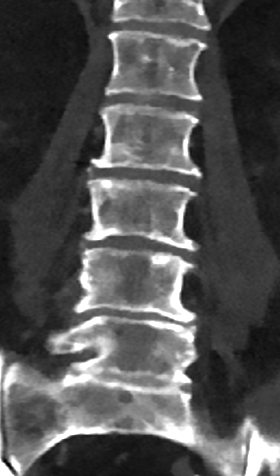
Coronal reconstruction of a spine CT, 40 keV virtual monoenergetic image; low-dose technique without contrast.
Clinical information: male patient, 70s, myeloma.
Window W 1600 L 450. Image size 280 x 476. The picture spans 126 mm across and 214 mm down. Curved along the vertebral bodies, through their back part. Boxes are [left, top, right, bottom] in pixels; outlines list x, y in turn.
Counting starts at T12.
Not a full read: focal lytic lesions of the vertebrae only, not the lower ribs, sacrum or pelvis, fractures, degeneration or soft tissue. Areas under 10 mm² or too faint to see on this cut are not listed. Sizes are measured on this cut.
Levels shown: T12 to L5.
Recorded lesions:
Osteolytic lesion, 6 mm, at [101, 202, 108, 213].